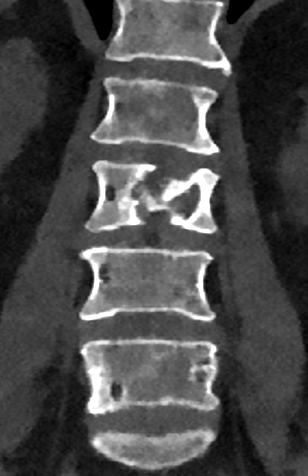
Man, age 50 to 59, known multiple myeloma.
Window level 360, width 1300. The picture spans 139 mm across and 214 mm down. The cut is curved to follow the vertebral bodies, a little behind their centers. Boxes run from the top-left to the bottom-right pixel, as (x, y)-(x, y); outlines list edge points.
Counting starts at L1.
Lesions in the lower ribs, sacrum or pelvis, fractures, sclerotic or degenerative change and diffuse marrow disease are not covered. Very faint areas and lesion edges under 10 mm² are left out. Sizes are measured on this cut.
Spine CT, coronal reformat, 40 keV virtual monoenergetic image; unenhanced low-dose dual-energy scan.
The image shows L1 to L5.
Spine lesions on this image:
- 6 mm osteolytic lesion, at (185, 20)-(198, 27).
- 17 mm osteolytic lesion, at (115, 96)-(151, 111).
- 7 mm osteolytic lesion, at (105, 185)-(115, 200).
- 30 mm osteolytic lesion, in 2 parts (size of the first), outline (192, 185) (198, 186) (200, 199) (195, 202) (195, 206) (187, 218) (184, 212) (171, 211) (168, 222) (147, 222) (140, 218) (137, 213) (136, 205) (140, 204) (145, 204) (149, 212) (168, 209) (168, 203) (173, 198) (188, 193) and (131, 173)-(160, 197).
- 8 mm osteolytic lesion, at (99, 264)-(109, 282).
- 9 mm osteolytic lesion, at (185, 300)-(204, 313).
- 8 mm osteolytic lesion, at (112, 382)-(122, 399).